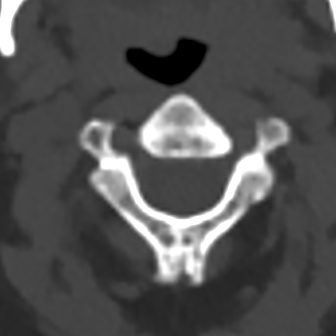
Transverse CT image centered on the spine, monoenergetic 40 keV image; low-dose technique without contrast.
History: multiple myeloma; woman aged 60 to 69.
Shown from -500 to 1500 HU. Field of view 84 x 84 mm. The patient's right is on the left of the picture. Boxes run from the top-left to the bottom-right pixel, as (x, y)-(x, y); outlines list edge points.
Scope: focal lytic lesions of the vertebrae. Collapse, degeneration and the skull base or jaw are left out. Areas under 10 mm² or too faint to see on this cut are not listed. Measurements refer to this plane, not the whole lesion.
Level: C2.
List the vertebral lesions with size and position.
No lytic lesion is recorded on this cut.